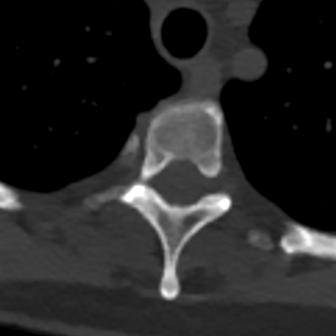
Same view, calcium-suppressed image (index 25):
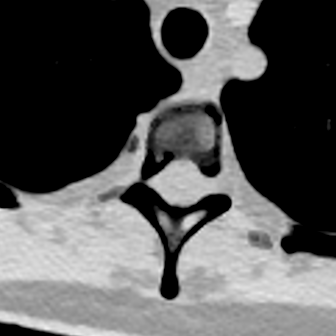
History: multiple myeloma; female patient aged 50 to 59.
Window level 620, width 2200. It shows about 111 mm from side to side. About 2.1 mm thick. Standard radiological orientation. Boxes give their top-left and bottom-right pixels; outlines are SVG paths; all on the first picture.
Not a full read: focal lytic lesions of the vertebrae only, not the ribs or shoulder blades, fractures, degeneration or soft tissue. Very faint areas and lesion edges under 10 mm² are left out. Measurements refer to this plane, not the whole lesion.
Top picture: spine CT, axial close-up, 40 keV virtual monoenergetic image; low-dose technique without contrast.
Thoracic spine.
The slice passes through T3.
Vertebra: x1=121 y1=102 x2=230 y2=299.
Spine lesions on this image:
Focal osteolytic lesion, 5 x 3 mm, at x1=184 y1=216 x2=197 y2=226.
Total: one focal osteolytic lesion.